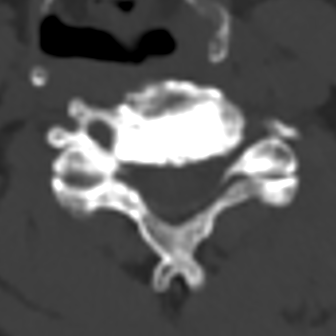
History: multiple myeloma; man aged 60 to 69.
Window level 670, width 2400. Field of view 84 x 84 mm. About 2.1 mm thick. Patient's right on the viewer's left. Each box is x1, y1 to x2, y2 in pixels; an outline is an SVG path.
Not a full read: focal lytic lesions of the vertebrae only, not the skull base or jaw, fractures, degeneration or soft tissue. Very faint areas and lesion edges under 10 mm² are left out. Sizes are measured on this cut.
Transverse CT image centered on the spine, monoenergetic 40 keV image; non-contrast, dual-layer spectral CT.
Region: cervical spine.
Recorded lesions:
No focal lytic lesion is marked on this image.